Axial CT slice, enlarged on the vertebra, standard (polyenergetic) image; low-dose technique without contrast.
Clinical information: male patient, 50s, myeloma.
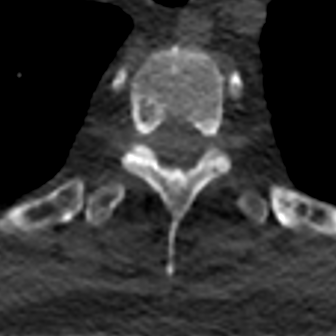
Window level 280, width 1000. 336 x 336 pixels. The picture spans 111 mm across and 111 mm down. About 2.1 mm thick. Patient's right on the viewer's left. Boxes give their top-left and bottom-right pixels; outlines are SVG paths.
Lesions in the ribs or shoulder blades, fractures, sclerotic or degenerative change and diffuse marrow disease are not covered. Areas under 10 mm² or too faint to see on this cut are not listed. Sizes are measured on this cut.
Region: thoracic spine.
Vertebra: x1=122 y1=48 x2=230 y2=270.
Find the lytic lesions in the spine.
7 by 5 mm focal osteolytic lesion, at x1=139 y1=101 x2=153 y2=120.